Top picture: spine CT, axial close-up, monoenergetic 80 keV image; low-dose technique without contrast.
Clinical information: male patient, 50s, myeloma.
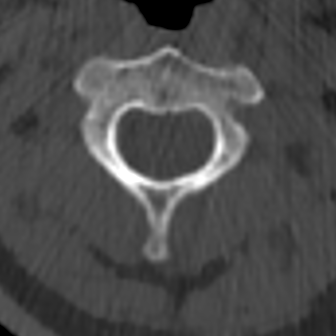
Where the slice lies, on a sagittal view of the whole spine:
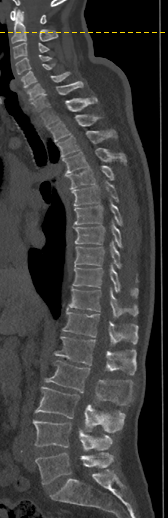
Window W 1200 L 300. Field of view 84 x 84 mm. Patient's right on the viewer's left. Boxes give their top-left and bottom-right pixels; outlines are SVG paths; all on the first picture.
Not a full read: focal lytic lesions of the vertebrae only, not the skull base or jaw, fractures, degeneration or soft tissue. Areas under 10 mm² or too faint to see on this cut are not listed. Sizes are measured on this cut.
The slice passes through C2.
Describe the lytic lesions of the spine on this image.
Osteolytic lesion, 7 x 3 mm, at x1=163 y1=56 x2=185 y2=73.